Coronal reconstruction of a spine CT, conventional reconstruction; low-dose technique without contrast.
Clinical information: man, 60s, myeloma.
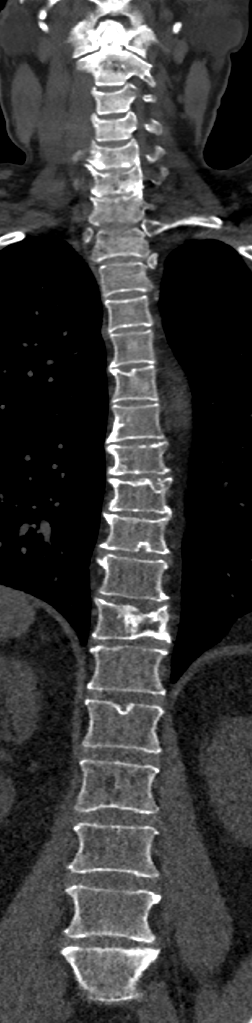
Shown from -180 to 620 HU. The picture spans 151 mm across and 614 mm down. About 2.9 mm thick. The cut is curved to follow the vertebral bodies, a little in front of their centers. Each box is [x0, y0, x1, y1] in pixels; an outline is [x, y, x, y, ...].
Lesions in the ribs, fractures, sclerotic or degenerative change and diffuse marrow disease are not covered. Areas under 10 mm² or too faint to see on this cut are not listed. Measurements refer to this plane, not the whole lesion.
The image shows C1 to L5.
Spine lesions on this image:
| Finding | Size | Location |
|---|---|---|
| lytic lesion | 1.1 x 0.6 cm | [118, 337, 127, 355] |
| lytic lesion | 1.0 x 0.5 cm | [120, 376, 128, 392] |
| lytic lesion | 1.1 x 0.5 cm | [139, 624, 155, 631] |
| lytic lesion | 1.0 x 0.6 cm | [105, 777, 114, 790] |